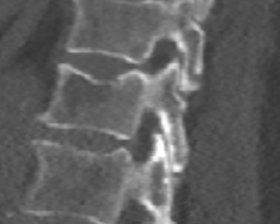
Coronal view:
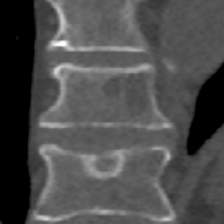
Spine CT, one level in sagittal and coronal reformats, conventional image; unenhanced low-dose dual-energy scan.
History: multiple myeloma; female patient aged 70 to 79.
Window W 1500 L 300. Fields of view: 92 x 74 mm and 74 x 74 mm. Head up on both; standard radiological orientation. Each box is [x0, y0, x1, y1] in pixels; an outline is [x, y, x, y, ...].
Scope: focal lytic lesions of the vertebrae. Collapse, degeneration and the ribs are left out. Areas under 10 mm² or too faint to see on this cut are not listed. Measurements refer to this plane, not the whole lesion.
Region: thoracic spine.
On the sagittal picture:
0.5 x 0.3 cm focal lytic lesion, at [88, 14, 98, 27]. Focal lytic lesion, 1.7 x 1.3 cm, outline [72, 75, 79, 76, 92, 85, 110, 85, 110, 92, 106, 99, 92, 102, 79, 101, 73, 117, 70, 116, 67, 92, 64, 88]; attenuation near 30 HU. 0.8 x 0.5 cm focal lytic lesion, at [85, 164, 101, 188].
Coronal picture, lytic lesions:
Focal lytic lesion, 0.5 x 0.4 cm, at [104, 19, 115, 31]. Focal lytic lesion, 1.6 x 1.4 cm, outline [143, 72, 147, 75, 145, 91, 148, 104, 144, 110, 133, 116, 126, 103, 128, 96, 124, 90, 117, 94, 107, 95, 102, 87, 114, 77, 126, 77]; attenuation near 30 HU.
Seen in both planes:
The lesion at [64, 75, 110, 117] (sagittal) is the one at [102, 72, 148, 116] (coronal): 15 mm front to back, 15 mm side to side, 15 mm tall.